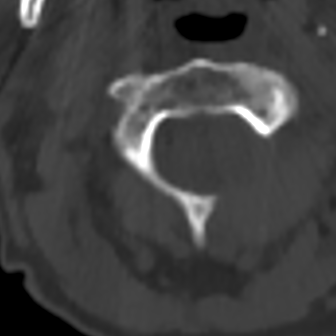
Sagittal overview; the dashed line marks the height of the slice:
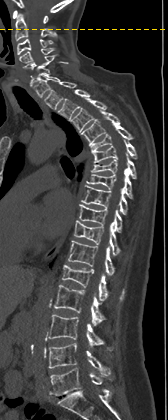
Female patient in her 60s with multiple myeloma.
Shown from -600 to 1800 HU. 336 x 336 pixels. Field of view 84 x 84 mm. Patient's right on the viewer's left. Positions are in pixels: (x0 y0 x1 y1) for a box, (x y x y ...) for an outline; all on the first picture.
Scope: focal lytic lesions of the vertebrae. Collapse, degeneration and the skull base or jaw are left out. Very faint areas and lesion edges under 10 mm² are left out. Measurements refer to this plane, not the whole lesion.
First image: spine CT, axial close-up, virtual monoenergetic reconstruction at 40 keV; unenhanced low-dose dual-energy scan.
Level: C2.
The vertebra's cross-section is at (107 59 296 245).
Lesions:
Focal lytic lesion, 15 x 8 mm, at (173 71 234 101).
Summary: one focal lytic lesion.